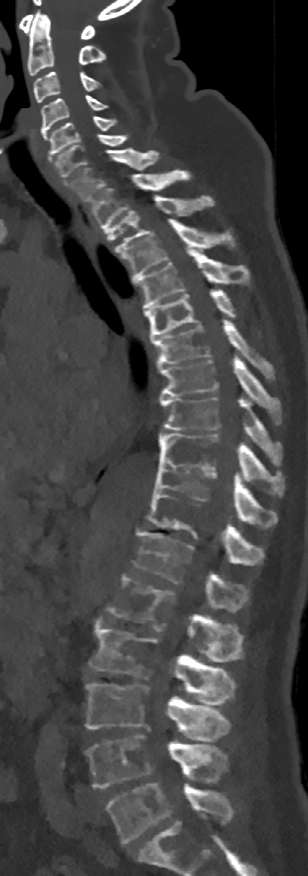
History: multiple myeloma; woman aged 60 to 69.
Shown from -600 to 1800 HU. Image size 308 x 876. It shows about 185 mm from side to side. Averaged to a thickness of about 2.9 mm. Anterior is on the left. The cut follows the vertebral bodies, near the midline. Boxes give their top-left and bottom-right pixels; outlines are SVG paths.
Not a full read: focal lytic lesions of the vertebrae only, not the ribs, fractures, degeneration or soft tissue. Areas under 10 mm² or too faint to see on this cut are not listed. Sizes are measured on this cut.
Sagittal CT reformat of the spine, 40 keV virtual monoenergetic image; low-dose, no contrast.
The image shows C1 to L5.
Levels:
C1: x1=20 y1=15 x2=93 y2=39
C2: x1=28 y1=10 x2=105 y2=75
C3: x1=34 y1=72 x2=100 y2=102
C4: x1=41 y1=95 x2=108 y2=134
C5: x1=44 y1=116 x2=116 y2=154
C6: x1=49 y1=135 x2=128 y2=177
C7: x1=67 y1=148 x2=158 y2=201
T1: x1=93 y1=170 x2=189 y2=232
T2: x1=108 y1=195 x2=212 y2=251
T3: x1=121 y1=219 x2=233 y2=278
T4: x1=136 y1=249 x2=250 y2=307
T5: x1=145 y1=289 x2=235 y2=334
T6: x1=153 y1=320 x2=274 y2=381
T7: x1=161 y1=357 x2=281 y2=424
T8: x1=161 y1=398 x2=282 y2=464
T9: x1=160 y1=434 x2=283 y2=495
T10: x1=155 y1=461 x2=276 y2=528
T11: x1=147 y1=492 x2=263 y2=565
T12: x1=132 y1=531 x2=249 y2=612
L1: x1=108 y1=576 x2=242 y2=661
L2: x1=90 y1=623 x2=234 y2=704
L3: x1=85 y1=683 x2=230 y2=741
L4: x1=86 y1=736 x2=225 y2=787
L5: x1=106 y1=784 x2=232 y2=843
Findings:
Lytic lesion, 9 x 5 mm, at x1=33 y1=42 x2=41 y2=55. Lytic lesion, 6 x 4 mm, at x1=67 y1=129 x2=74 y2=135. Lytic lesion, 10 x 7 mm, at x1=71 y1=148 x2=84 y2=162. Lytic lesion, 13 x 8 mm, at x1=98 y1=204 x2=114 y2=222. 20 x 9 mm lytic lesion, at x1=114 y1=224 x2=142 y2=243. 9 x 6 mm lytic lesion, at x1=135 y1=257 x2=145 y2=270. 6 x 4 mm lytic lesion, at x1=149 y1=278 x2=159 y2=284. Lytic lesion, 20 x 11 mm, outline M179 305H181L185 309L186 315L180 319H168L165 326L162 329L158 328V323L156 321L158 311L163 312L168 308H172Z. Lytic lesion, 13 x 9 mm, at x1=187 y1=332 x2=207 y2=346. Lytic lesion, 11 x 9 mm, at x1=176 y1=405 x2=190 y2=421. Lytic lesion, 29 x 14 mm, outline M180 439H189L193 441L198 439V444L204 448L211 444H216V454L212 459H209L207 455H204L197 462H174L173 457L169 452L171 447Z. Lytic lesion, 12 x 8 mm, at x1=163 y1=472 x2=180 y2=485. 12 x 6 mm lytic lesion, at x1=196 y1=476 x2=214 y2=487. Lytic lesion, 6 x 4 mm, at x1=261 y1=513 x2=268 y2=521. Lytic lesion, 26 x 15 mm, outline M161 498L183 500L196 507L194 512V525L186 523L175 517H168L165 515L158 520L155 516L158 513V502Z. Lytic lesion, 24 x 17 mm, in 2 parts (size of the first), outline M130 582L134 584L129 592L131 595H147L152 593L154 596L151 601L152 604L148 605L142 611L137 613H134L130 607L122 608L116 605L121 591Z and x1=154 y1=602 x2=170 y2=623. 21 x 16 mm lytic lesion, at x1=120 y1=640 x2=154 y2=667. 22 x 18 mm lytic lesion, in 2 parts (size of the first), outline M101 691H103L108 698L113 699V704L117 708L123 709L124 713L115 711L112 712L109 710L107 713L102 714L100 716V723H92L91 716L94 709V695Z and x1=130 y1=706 x2=138 y2=716. 20 x 17 mm lytic lesion, in 3 parts (size of the first), outline M95 750H98L104 763L110 764L114 760L119 759L122 765V767L120 768L104 771V782H98V775L96 773L98 770V765L95 763L93 756Z, x1=125 y1=750 x2=142 y2=767 and x1=112 y1=745 x2=118 y2=752. Lytic lesion, 15 x 9 mm, at x1=143 y1=790 x2=158 y2=813.
Summary: 20 lytic lesions. Largest: 29 x 14 mm.